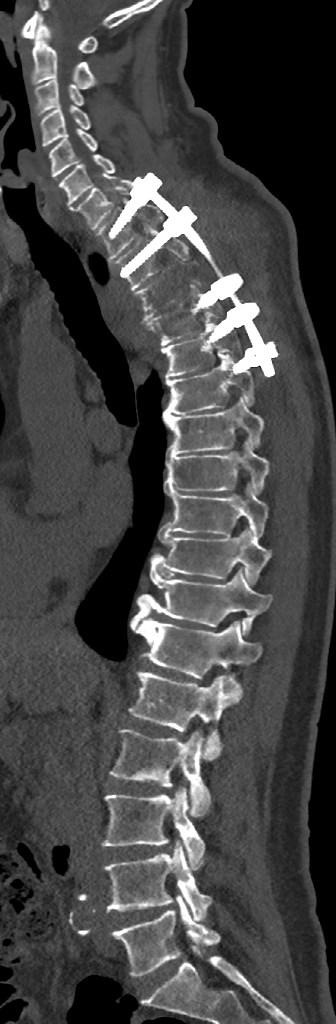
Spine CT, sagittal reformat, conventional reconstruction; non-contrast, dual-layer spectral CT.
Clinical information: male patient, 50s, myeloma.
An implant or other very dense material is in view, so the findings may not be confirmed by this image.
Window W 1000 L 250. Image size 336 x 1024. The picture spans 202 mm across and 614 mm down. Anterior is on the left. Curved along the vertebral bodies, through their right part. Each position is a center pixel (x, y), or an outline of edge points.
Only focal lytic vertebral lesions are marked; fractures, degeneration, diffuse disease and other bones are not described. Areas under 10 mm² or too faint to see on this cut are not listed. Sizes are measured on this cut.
The image shows C1 to L5.
Findings:
| Finding | Size | Location |
|---|---|---|
| focal osteolytic lesion | 7 mm | center (62, 152) |
| focal osteolytic lesion | 10 mm | center (185, 426) |
| focal osteolytic lesion | 18 mm | center (188, 471) |
| focal osteolytic lesion | 6 mm | center (181, 546) |
| focal osteolytic lesion | 9 mm | center (226, 652) |
| focal osteolytic lesion | 14 mm | center (131, 811) |
| focal osteolytic lesion | 10 mm | center (170, 944) |